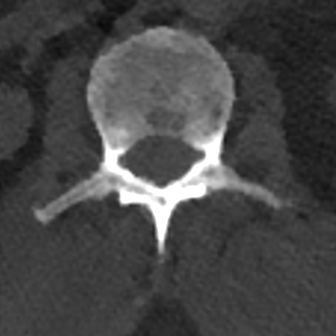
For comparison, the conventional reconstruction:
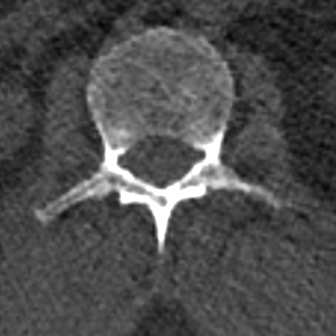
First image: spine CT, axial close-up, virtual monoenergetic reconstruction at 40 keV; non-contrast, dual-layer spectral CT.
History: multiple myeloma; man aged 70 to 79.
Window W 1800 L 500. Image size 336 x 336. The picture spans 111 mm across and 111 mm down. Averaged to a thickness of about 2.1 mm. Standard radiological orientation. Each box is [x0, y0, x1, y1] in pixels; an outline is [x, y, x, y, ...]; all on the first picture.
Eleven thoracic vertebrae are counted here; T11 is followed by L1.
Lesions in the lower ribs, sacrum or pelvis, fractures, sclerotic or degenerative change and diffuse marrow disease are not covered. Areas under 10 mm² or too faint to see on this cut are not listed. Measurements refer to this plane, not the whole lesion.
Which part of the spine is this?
Region: lumbar spine.
This is L2.
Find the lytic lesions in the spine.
No focal lytic lesion is marked on this image.